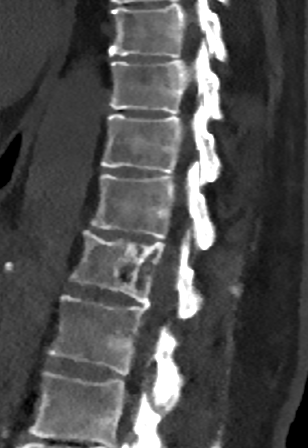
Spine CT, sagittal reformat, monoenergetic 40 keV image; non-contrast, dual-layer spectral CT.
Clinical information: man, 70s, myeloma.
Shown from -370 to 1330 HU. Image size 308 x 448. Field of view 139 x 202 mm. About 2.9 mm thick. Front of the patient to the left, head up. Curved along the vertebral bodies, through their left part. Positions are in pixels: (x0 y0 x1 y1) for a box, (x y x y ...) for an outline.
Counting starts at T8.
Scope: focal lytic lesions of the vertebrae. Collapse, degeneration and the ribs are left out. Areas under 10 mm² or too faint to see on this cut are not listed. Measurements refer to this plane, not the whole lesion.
Levels shown: T8 to L2.
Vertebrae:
T8: (108 0 225 61); T9: (109 43 221 118); T10: (101 107 219 182); T11: (91 162 215 249); T12: (70 231 199 318); L1: (50 296 180 409); L2: (29 373 160 447)
Findings:
- Focal osteolytic lesion, 7 mm, seen as 2 separate areas, of which the first was measured, (120 266 130 281) and (135 279 143 289).